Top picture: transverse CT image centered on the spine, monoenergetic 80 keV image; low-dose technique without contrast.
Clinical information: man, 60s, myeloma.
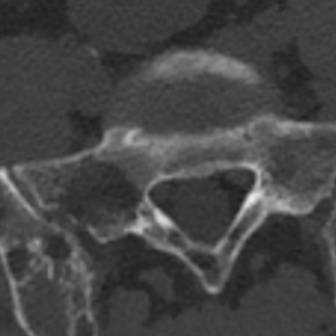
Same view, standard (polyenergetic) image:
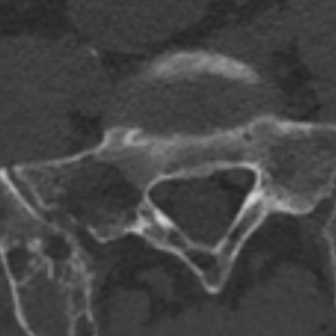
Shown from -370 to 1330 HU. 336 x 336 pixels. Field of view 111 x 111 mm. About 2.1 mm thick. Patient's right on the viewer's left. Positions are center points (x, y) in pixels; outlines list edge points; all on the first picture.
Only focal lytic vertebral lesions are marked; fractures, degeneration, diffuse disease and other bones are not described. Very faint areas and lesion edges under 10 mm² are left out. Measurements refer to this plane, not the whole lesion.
Region: lumbar spine.
This is L5.
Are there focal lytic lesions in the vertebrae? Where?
No lytic lesion is recorded on this cut.